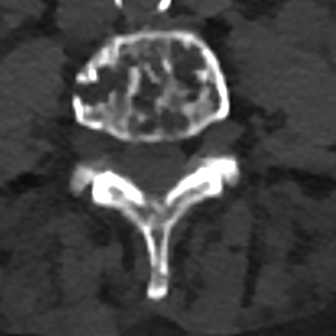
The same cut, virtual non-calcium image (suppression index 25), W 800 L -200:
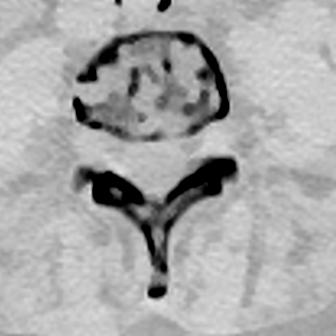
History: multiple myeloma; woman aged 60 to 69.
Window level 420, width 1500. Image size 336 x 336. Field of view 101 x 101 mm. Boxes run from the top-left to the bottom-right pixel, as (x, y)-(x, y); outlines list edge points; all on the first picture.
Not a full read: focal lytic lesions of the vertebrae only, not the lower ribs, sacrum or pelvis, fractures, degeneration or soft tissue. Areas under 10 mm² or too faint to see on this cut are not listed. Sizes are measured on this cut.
Top picture: spine CT, axial close-up, 40 keV virtual monoenergetic image; non-contrast, dual-layer spectral CT.
Lumbar spine.
The vertebra's cross-section is at (73, 31)-(228, 297).
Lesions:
- 28 x 12 mm focal osteolytic lesion, in 4 parts (size of the first), outline (155, 42) (165, 78) (158, 75) (149, 63) (139, 63) (128, 68) (127, 84) (121, 97) (112, 90) (107, 101) (93, 105) (80, 98) (77, 87) (97, 83) (101, 67) (114, 69) (121, 62) (123, 54) (133, 57) (148, 54), outline (142, 72) (152, 83) (163, 85) (163, 91) (153, 102) (154, 111) (159, 115) (169, 110) (185, 116) (189, 120) (187, 126) (175, 131) (165, 131) (162, 128) (133, 131) (129, 127) (128, 122) (132, 117) (136, 122) (143, 122) (148, 116) (132, 104) (132, 97) (141, 88), outline (172, 41) (178, 41) (184, 47) (198, 48) (202, 59) (202, 68) (194, 71) (202, 87) (191, 101) (187, 97) (189, 90) (174, 78) and (208, 83)-(218, 108).